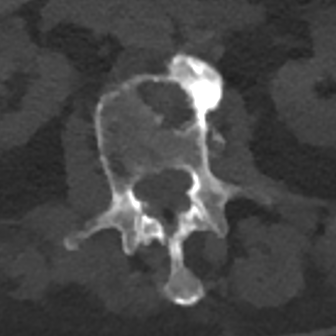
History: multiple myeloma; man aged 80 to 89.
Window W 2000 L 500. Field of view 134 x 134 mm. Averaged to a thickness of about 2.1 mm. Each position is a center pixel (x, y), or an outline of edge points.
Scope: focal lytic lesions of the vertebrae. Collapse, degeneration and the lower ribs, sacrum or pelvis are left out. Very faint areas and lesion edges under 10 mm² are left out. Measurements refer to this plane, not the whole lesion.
Transverse CT image centered on the spine, 40 keV virtual monoenergetic image; low-dose, no contrast.
The slice lies in the lumbar spine.
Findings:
| Finding | Size | Location |
|---|---|---|
| focal lytic lesion | 11 x 6 mm | center (118, 164) |
| focal lytic lesion | 25 x 16 mm | outline (143, 82) (177, 85) (185, 93) (187, 106) (192, 110) (190, 118) (184, 120) (179, 127) (162, 127) (164, 115) (154, 112) (137, 92) (138, 86) |